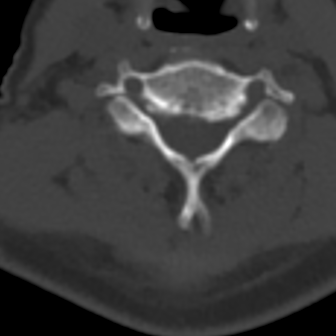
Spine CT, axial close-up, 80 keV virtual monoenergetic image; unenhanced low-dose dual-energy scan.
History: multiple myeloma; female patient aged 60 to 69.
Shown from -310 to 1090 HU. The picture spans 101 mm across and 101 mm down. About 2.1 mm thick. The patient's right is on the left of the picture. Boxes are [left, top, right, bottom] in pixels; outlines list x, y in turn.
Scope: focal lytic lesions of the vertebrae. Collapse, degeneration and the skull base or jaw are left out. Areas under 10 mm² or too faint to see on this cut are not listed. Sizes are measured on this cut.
Cervical spine.
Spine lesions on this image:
No lytic lesion was outlined on this cut.